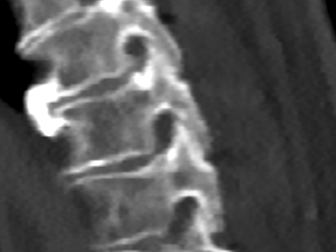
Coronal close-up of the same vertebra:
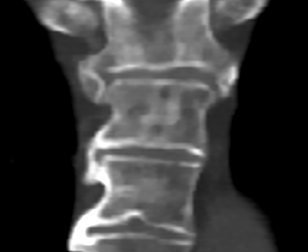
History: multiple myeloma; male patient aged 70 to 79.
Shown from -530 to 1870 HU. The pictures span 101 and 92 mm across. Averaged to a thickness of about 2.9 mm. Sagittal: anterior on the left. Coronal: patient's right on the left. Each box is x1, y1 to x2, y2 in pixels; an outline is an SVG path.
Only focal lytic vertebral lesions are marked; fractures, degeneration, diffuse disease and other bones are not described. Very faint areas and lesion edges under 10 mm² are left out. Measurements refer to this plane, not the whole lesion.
Sagittal and coronal CT close-ups of one vertebra, monoenergetic 40 keV image; unenhanced low-dose dual-energy scan.
Region: thoracic spine.
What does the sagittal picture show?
12 mm lytic lesion, at x1=90 y1=114 x2=114 y2=152.
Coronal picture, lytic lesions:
10 mm lytic lesion, at x1=183 y1=107 x2=195 y2=139. 7 mm lytic lesion, at x1=160 y1=203 x2=182 y2=220.
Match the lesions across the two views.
Sagittal x1=90 y1=114 x2=114 y2=152 matches coronal x1=183 y1=107 x2=195 y2=139; AP 7 mm, transverse 4 mm, craniocaudal 12 mm.